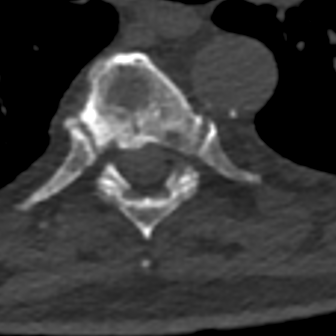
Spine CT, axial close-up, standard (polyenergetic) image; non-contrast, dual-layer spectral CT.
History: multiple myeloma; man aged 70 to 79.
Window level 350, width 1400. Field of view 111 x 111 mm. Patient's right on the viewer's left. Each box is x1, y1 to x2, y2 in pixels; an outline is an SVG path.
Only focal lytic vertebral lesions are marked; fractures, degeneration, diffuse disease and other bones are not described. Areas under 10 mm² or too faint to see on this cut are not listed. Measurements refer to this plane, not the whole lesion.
Thoracic spine.
The vertebra's cross-section is at x1=81 y1=53 x2=201 y2=236.
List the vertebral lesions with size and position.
[{"label": "lytic lesion", "size": "14 by 13 mm", "location": "x1=107 y1=68 x2=148 y2=109"},
{"label": "lytic lesion", "size": "5 by 4 mm", "location": "x1=167 y1=133 x2=180 y2=144"}]